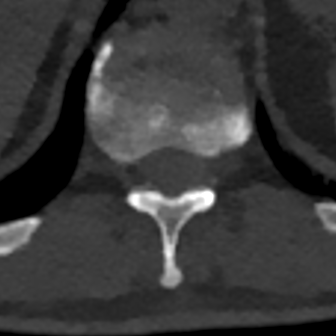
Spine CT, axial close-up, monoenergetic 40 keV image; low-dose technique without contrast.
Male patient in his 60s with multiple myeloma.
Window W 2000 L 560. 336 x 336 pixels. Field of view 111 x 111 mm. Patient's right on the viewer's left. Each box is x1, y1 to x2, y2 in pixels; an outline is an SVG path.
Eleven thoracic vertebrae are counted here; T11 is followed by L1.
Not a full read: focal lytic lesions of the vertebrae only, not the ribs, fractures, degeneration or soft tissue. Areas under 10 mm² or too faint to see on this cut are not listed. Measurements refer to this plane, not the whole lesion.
Region: thoracic spine.
This is T11.
Vertebra: x1=89 y1=43 x2=251 y2=288.
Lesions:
No focal lytic lesion is marked on this image.